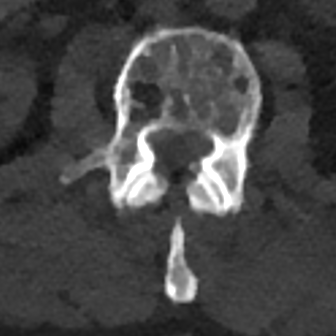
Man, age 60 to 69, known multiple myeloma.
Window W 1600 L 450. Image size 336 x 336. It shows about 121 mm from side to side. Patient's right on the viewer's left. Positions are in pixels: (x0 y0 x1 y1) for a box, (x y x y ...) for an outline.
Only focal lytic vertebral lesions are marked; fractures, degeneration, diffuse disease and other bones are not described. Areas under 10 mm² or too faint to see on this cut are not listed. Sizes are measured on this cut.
Axial CT slice, enlarged on the vertebra, 40 keV virtual monoenergetic image; non-contrast, dual-layer spectral CT.
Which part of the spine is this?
Region: lumbar spine.
The vertebra's cross-section is at (62 29 261 210).
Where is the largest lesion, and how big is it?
Osteolytic lesion, 16 by 12 mm, seen as 2 separate areas, of which the first was measured, (130 81 164 123) and (140 56 156 77).
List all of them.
- Osteolytic lesion, 6 by 4 mm, at (121 151 134 164).
- Osteolytic lesion, 16 by 12 mm, seen as 2 separate areas, of which the first was measured, (130 81 164 123) and (140 56 156 77).
- Osteolytic lesion, 14 by 11 mm, seen as 5 separate areas, of which the first was measured, outline (176 35 182 35 187 39 193 36 189 40 191 54 186 59 185 71 179 69 180 59 176 47 174 45 166 49 163 47), (214 103 237 134), (211 45 232 74), (171 89 187 118) and (233 76 248 93).